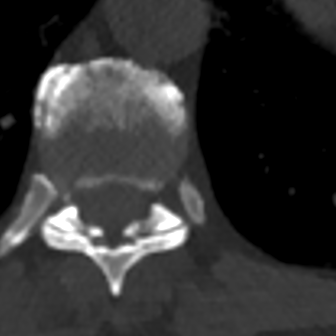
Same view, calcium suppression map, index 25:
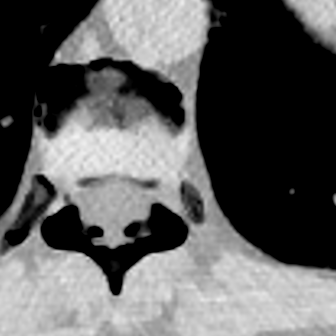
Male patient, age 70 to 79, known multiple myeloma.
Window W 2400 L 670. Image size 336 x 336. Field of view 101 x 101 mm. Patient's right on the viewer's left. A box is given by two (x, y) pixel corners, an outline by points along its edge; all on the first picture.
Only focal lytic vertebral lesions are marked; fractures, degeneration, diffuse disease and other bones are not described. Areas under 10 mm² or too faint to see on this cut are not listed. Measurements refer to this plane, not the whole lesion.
First image: spine CT, axial close-up, 40 keV virtual monoenergetic image; low-dose technique without contrast.
The slice lies in the thoracic spine.
The slice cuts parts of T9 and T10.
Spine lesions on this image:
No lytic lesion is recorded on this cut.